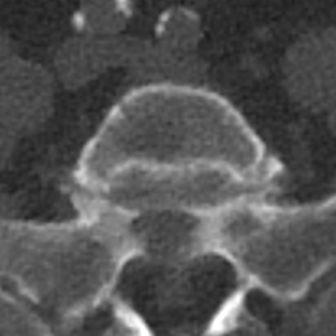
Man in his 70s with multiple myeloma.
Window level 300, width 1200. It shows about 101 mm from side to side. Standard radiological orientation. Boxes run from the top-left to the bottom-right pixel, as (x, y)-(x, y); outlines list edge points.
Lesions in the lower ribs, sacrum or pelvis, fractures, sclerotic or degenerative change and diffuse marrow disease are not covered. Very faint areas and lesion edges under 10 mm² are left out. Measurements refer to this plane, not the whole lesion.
Axial CT of the spine, zoomed in, monoenergetic 80 keV image; low-dose technique without contrast.
The slice lies in the lumbar spine.
Vertebra: (71, 83)-(284, 192).
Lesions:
20 by 12 mm focal osteolytic lesion, at (116, 116)-(182, 160).